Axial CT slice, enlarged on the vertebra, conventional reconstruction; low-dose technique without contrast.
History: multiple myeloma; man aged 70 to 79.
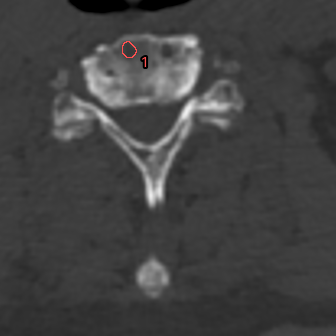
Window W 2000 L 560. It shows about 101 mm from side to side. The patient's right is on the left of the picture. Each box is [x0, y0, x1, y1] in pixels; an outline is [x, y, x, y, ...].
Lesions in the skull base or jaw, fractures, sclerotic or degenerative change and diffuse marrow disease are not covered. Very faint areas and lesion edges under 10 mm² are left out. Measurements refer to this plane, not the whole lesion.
Region: cervical spine.
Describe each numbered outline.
1. 4 by 3 mm focal osteolytic lesion, at [123, 42, 135, 56].